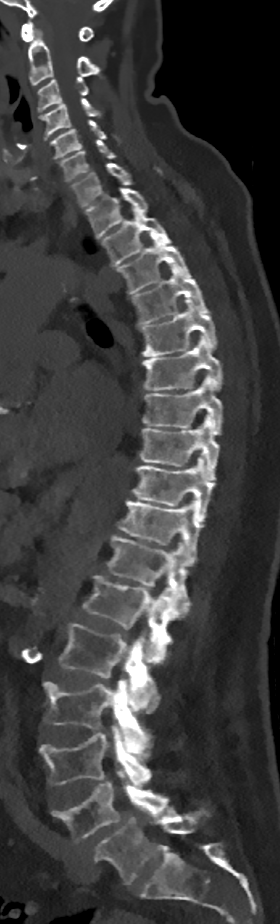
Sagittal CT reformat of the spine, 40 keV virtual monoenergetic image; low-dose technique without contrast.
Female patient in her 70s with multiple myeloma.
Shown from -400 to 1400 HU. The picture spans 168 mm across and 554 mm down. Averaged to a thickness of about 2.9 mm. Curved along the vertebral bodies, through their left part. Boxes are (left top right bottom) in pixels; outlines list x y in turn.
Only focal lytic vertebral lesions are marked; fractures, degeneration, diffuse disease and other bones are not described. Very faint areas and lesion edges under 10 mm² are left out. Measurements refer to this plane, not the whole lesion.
Levels shown: C1 to L5.
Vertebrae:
C1: (22 23 93 41)
C2: (28 39 100 85)
C3: (38 77 88 111)
C4: (41 99 98 139)
C5: (51 121 105 158)
C6: (60 141 114 181)
C7: (71 163 130 207)
T1: (86 188 147 237)
T2: (102 208 169 265)
T3: (117 234 189 292)
T4: (131 267 207 323)
T5: (141 299 216 357)
T6: (143 340 221 390)
T7: (143 377 221 430)
T8: (141 415 217 478)
T9: (133 458 213 519)
T10: (119 502 200 563)
T11: (108 537 188 613)
T12: (83 576 179 662)
L1: (59 624 158 712)
L2: (44 679 150 755)
L3: (40 727 150 786)
L4: (51 783 167 841)
L5: (96 811 208 884)
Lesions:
- Lytic lesion, 10 x 8 mm, at (34 52 46 66).
- Lytic lesion, 4 x 4 mm, at (70 161 76 167).
- Lytic lesion, 9 x 3 mm, at (110 245 119 256).
- Lytic lesion, 7 x 4 mm, at (128 267 135 276).
- Lytic lesion, 6 x 3 mm, at (145 303 153 309).
- Lytic lesion, 8 x 5 mm, at (150 558 158 569).
- Lytic lesion, 14 x 11 mm, at (66 750 84 770).
- Lytic lesion, 12 x 10 mm, seen as 2 separate areas, of which the first was measured, (75 809 93 825) and (91 802 96 810).